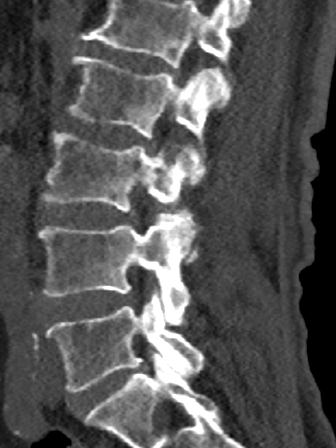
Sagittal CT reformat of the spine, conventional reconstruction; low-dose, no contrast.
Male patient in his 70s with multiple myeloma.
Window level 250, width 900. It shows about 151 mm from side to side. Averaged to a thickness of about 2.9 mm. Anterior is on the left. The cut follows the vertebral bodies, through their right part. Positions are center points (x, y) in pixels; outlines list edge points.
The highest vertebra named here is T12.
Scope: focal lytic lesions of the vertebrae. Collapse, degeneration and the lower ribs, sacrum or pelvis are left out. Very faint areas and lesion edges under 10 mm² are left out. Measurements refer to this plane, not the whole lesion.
Vertebrae in view: T12 to L5.
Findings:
10 by 7 mm focal lytic lesion, at center (71, 166); about 40 HU inside.
In all, one focal lytic lesion on this image.